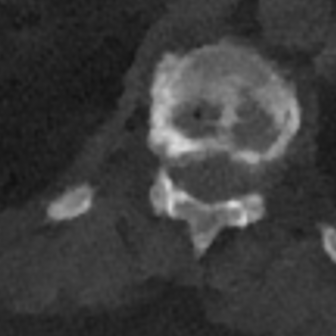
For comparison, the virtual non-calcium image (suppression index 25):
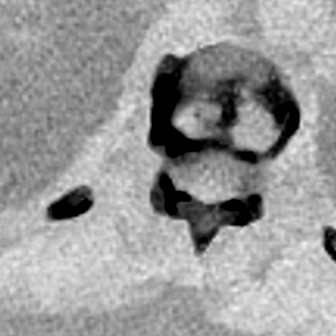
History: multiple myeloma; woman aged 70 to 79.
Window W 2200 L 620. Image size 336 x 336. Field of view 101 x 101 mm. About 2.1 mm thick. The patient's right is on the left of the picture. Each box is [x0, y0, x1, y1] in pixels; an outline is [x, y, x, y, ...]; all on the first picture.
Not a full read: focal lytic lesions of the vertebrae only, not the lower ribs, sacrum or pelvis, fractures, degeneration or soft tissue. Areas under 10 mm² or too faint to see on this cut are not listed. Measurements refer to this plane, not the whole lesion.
First image: axial CT slice, enlarged on the vertebra, 40 keV virtual monoenergetic image; unenhanced low-dose dual-energy scan.
The slice lies in the thoracic and lumbar spine.
Vertebra: [150, 42, 299, 219].
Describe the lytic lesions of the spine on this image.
No focal lytic lesion is marked on this image.